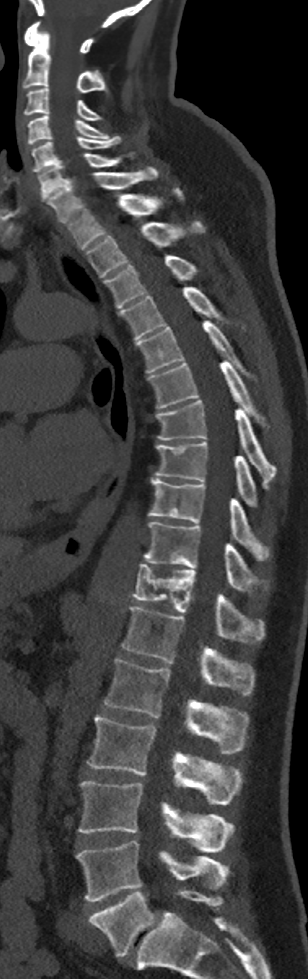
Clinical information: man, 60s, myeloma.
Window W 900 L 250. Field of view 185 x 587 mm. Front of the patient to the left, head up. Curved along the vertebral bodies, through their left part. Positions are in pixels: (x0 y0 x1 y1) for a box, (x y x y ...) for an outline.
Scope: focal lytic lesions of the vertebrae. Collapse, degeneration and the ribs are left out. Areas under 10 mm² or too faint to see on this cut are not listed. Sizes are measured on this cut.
Spine CT, sagittal reformat, monoenergetic 80 keV image; unenhanced low-dose dual-energy scan.
The image shows C1 to L5.
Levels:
C1: (25 22 93 52)
C2: (23 33 105 92)
C3: (24 88 99 120)
C4: (28 116 109 143)
C5: (31 135 120 171)
C6: (38 153 118 198)
C7: (48 167 157 222)
T1: (69 195 159 248)
T2: (87 223 203 276)
T3: (105 256 196 307)
T4: (120 287 219 339)
T5: (137 322 253 377)
T6: (149 362 266 426)
T7: (157 400 276 486)
T8: (157 442 256 506)
T9: (149 480 268 559)
T10: (145 522 253 589)
T11: (133 564 263 639)
T12: (121 608 253 694)
L1: (104 659 247 752)
L2: (87 717 240 805)
L3: (78 781 233 851)
L4: (77 841 229 901)
L5: (90 892 152 956)
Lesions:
4 by 3 mm focal osteolytic lesion, at (49 173 55 178). Focal osteolytic lesion, 15 by 6 mm, at (144 583 167 594). 6 by 5 mm focal osteolytic lesion, at (177 592 185 599).
Summary: three focal osteolytic lesions. Largest: 15 by 6 mm.